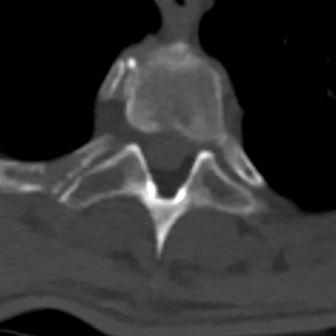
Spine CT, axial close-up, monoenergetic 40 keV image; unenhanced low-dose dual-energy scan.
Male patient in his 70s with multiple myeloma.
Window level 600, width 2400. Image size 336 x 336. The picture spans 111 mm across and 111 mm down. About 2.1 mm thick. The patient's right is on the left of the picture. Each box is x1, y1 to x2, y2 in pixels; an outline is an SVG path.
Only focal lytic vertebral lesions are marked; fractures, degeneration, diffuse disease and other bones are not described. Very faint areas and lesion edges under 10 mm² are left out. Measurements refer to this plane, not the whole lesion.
Region: thoracic spine.
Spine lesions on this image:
No lytic lesion is recorded on this cut.